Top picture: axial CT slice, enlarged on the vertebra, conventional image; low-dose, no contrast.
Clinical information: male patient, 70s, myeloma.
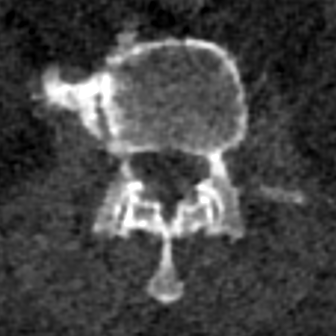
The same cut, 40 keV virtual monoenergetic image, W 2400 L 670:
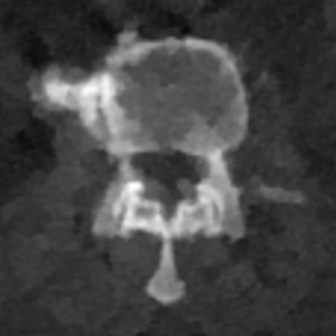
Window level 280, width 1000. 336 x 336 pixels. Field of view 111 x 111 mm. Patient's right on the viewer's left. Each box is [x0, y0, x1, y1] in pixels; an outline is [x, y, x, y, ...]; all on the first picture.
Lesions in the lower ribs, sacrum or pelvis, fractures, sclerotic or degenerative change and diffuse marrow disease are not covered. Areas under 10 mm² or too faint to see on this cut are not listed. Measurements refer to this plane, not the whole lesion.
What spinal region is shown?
The slice lies in the lumbar spine.
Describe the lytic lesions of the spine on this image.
No focal lytic lesion is marked on this image.